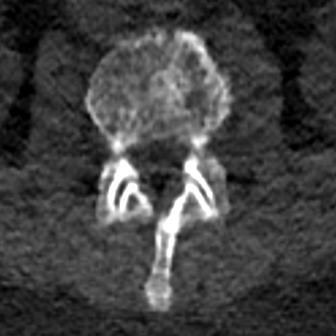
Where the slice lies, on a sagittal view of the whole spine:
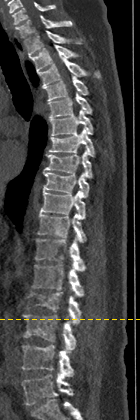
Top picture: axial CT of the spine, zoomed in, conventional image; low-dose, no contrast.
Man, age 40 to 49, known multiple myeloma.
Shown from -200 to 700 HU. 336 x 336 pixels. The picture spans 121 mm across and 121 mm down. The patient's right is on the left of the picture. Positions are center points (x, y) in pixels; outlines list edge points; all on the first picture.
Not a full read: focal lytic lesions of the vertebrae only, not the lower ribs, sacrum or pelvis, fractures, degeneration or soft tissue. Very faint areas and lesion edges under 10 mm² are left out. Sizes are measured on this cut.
The slice cuts parts of L2 and L3.
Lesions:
Focal osteolytic lesion, 12 x 8 mm, in 2 parts (size of the first), center (197, 105) and center (191, 65); attenuation near 60 HU.
Summary: one focal osteolytic lesion.